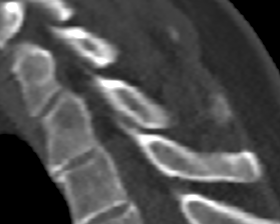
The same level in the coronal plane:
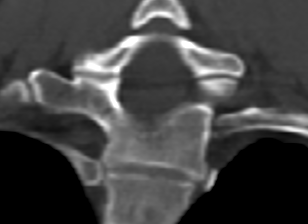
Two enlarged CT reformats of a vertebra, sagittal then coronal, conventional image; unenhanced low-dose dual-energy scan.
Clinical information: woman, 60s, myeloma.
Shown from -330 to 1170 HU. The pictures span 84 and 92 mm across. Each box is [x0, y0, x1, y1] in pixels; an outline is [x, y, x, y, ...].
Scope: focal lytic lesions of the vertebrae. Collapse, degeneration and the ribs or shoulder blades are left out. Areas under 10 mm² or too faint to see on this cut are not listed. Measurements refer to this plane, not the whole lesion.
The pictures show the cervical and thoracic spine.
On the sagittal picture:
No lytic lesion is recorded on this cut.
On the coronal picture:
No lytic lesion is recorded on this cut.